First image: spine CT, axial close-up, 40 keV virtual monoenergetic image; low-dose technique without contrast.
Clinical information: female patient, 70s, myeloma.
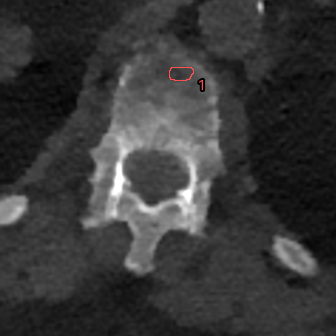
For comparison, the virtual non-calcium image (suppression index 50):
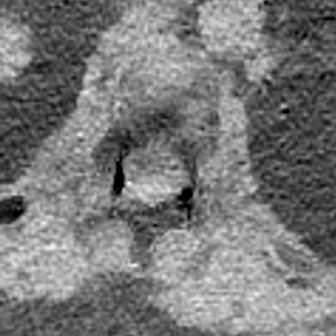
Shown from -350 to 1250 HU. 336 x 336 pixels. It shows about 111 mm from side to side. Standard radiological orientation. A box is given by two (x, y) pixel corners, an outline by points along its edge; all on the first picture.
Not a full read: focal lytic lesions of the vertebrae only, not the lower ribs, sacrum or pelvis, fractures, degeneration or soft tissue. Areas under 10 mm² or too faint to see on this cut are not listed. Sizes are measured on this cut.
The slice lies in the thoracic and lumbar spine.
The vertebra's cross-section is at (82, 43)-(220, 232).
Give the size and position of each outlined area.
1. Focal osteolytic lesion, 8 x 4 mm, at (170, 68)-(192, 79).